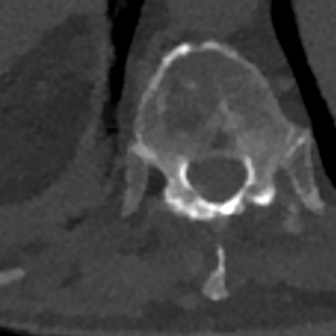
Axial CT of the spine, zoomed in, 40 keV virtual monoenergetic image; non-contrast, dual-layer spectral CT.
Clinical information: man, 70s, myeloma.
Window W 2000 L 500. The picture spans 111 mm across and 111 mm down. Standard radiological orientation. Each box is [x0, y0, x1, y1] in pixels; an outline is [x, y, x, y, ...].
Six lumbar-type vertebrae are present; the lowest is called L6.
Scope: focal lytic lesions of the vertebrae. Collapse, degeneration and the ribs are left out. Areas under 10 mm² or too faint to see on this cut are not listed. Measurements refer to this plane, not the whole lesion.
Thoracic spine.
The slice cuts parts of T10 and T11.
T11 lies at [136, 43, 295, 225].
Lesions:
30 by 19 mm lytic lesion, outline [193, 52, 214, 52, 220, 59, 217, 65, 208, 66, 199, 80, 182, 77, 179, 83, 190, 93, 191, 99, 199, 99, 202, 87, 207, 84, 215, 89, 218, 102, 211, 112, 200, 102, 197, 104, 205, 119, 203, 123, 196, 122, 193, 130, 179, 127, 169, 132, 163, 118, 168, 106, 168, 90, 163, 85, 163, 79, 172, 61, 188, 57].
7 by 5 mm lytic lesion, at [211, 129, 227, 148].